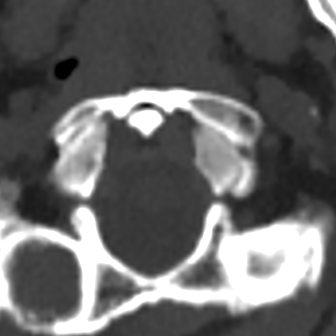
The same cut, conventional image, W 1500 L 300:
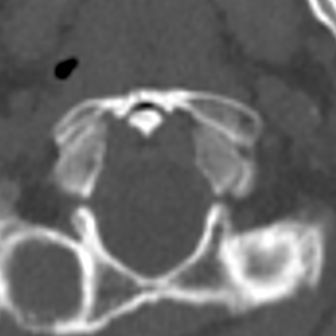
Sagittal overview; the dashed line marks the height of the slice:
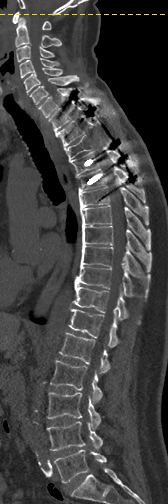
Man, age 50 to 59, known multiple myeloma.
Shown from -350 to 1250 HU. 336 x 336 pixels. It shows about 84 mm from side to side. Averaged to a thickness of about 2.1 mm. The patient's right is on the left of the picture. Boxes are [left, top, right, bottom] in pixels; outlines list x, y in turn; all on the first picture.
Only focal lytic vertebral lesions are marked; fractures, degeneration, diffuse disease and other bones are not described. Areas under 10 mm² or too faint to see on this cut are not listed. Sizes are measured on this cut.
First image: transverse CT image centered on the spine, 40 keV virtual monoenergetic image; low-dose, no contrast.
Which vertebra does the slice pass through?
Levels in the slice: C1 and C2.
The vertebra's cross-section is at [51, 87, 261, 196].
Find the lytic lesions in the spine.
No lytic lesion is recorded on this cut.